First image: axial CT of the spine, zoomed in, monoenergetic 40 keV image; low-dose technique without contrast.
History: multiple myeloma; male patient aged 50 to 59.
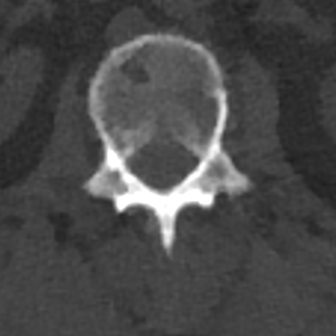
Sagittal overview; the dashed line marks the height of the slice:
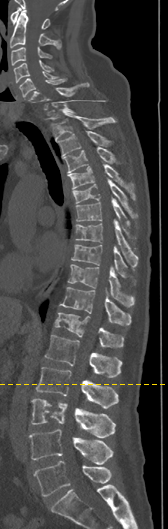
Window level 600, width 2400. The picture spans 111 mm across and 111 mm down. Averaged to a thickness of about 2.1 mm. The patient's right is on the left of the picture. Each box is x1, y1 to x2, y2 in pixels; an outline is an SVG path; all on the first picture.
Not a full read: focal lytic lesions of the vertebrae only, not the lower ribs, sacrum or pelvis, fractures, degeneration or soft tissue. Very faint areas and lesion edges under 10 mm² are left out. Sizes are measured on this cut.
This is L2.
Vertebra: x1=85 y1=35 x2=248 y2=247.
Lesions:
Focal lytic lesion, 1.1 x 0.6 cm, at x1=119 y1=59 x2=148 y2=84.
In all, one focal lytic lesion on this image.